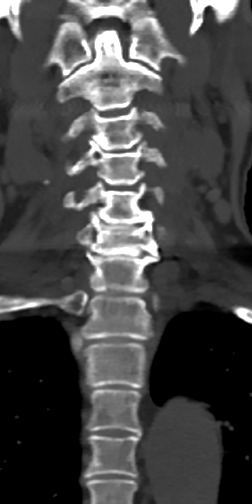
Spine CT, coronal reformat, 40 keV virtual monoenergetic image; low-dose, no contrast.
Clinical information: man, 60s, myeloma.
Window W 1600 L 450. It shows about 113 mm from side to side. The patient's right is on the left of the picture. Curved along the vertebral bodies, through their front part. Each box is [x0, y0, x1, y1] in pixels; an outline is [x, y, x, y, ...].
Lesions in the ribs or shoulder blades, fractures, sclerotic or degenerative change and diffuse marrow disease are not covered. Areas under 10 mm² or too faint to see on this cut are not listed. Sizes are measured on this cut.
The image shows C1 to T5.
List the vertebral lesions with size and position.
10 by 6 mm focal osteolytic lesion, at [98, 73, 119, 86]. 6 by 3 mm focal osteolytic lesion, at [110, 158, 123, 165]. Focal osteolytic lesion, 8 by 7 mm, at [110, 203, 127, 218]. 15 by 10 mm focal osteolytic lesion, at [103, 262, 132, 284]. Focal osteolytic lesion, 6 by 5 mm, at [97, 405, 107, 416].
Total: five focal osteolytic lesions. The largest measures 15 by 10 mm.